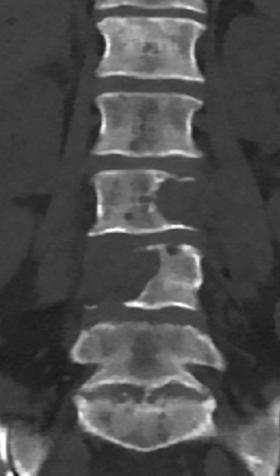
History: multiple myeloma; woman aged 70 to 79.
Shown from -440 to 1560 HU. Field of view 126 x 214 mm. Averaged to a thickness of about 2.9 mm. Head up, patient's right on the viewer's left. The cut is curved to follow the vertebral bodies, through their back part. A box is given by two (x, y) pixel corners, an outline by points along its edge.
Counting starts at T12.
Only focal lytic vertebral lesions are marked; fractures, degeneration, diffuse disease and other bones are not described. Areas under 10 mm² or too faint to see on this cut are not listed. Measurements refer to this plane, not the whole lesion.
Coronal reconstruction of a spine CT, virtual monoenergetic reconstruction at 40 keV; unenhanced low-dose dual-energy scan.
Vertebrae in view: T12 to L5.
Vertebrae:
T12: (95, 0)-(205, 12)
L1: (95, 17)-(205, 81)
L2: (93, 93)-(202, 157)
L3: (89, 169)-(193, 234)
L4: (95, 245)-(203, 309)
L5: (71, 322)-(224, 389)
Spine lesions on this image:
| Label | Size on this cut | Position |
|---|---|---|
| lytic lesion | 6 mm | (130, 139)-(139, 151) |
| lytic lesion | 37 mm | outline (148, 251) (159, 252) (157, 273) (146, 282) (142, 291) (135, 298) (124, 301) (120, 308) (102, 309) (95, 299) (112, 295) (120, 290) (133, 275) (128, 273) (126, 263) (128, 257) |
| lytic lesion | 16 mm | outline (140, 334) (148, 334) (153, 344) (154, 349) (151, 352) (153, 362) (147, 366) (137, 367) (133, 360) (134, 353) (132, 347) |